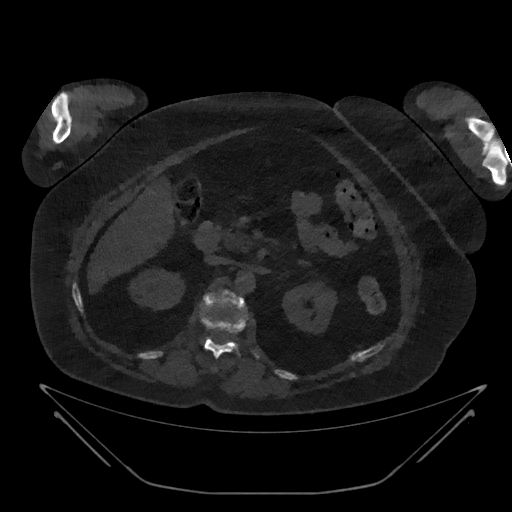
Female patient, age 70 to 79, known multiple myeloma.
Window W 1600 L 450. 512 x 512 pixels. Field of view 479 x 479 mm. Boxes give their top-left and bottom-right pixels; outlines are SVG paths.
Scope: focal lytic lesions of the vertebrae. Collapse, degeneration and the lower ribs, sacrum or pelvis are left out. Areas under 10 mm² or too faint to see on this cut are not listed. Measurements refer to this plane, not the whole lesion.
CT, axial slice, full field of view, monoenergetic 40 keV image; low-dose technique without contrast.
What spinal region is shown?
Region: lumbar spine.
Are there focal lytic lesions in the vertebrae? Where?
No lytic lesion is recorded on this cut.